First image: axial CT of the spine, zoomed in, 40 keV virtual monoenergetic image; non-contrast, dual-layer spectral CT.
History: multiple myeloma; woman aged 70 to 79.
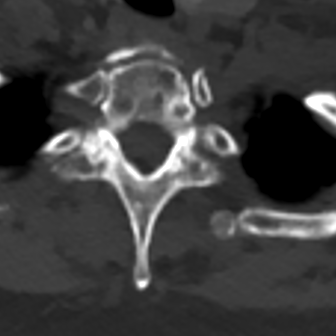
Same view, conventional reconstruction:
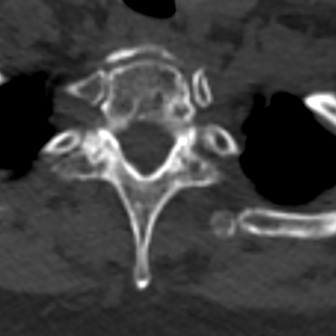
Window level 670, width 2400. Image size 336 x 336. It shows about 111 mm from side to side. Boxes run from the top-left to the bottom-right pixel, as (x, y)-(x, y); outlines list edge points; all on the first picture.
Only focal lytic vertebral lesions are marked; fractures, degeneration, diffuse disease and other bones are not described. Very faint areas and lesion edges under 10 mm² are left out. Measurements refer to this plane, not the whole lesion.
Region: thoracic spine.
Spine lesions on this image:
Focal osteolytic lesion, 4 by 3 mm, at (117, 101)-(129, 110).
Focal osteolytic lesion, 7 by 6 mm, at (157, 71)-(174, 88).